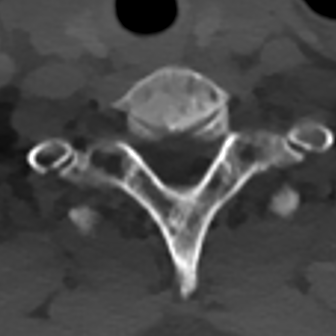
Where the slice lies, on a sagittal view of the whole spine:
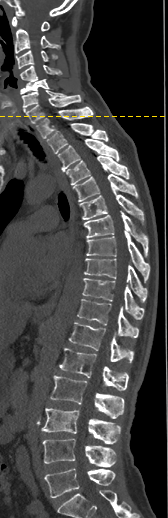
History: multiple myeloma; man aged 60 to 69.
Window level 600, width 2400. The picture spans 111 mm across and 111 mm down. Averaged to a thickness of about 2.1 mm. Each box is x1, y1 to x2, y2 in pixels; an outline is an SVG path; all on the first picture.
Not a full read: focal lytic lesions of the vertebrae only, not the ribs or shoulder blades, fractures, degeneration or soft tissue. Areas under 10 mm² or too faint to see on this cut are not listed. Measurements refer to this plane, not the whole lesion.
Top picture: axial CT of the spine, zoomed in, virtual monoenergetic reconstruction at 40 keV; non-contrast, dual-layer spectral CT.
The slice cuts parts of C7, T1 and T2.
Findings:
No lytic lesion is recorded on this cut.